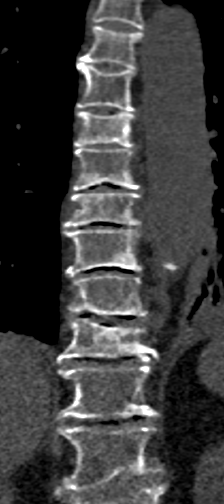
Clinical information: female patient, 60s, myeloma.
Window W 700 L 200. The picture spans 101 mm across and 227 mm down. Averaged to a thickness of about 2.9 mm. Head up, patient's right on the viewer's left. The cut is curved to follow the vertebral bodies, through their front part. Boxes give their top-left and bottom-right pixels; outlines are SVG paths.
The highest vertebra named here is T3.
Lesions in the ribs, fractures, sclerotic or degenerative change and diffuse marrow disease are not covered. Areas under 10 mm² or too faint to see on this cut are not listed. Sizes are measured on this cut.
Coronal CT reformat of the spine, standard (polyenergetic) image; low-dose, no contrast.
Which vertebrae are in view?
Vertebrae in view: T3 to L2.
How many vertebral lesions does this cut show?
Five focal osteolytic lesions.
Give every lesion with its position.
- Partly shown focal osteolytic lesion, at x1=118 y1=0 x2=134 y2=19.
- 10 x 6 mm focal osteolytic lesion, at x1=95 y1=40 x2=109 y2=56.
- 14 x 7 mm focal osteolytic lesion, at x1=99 y1=78 x2=124 y2=101.
- 8 x 6 mm focal osteolytic lesion, at x1=114 y1=196 x2=128 y2=212.
- 12 x 10 mm focal osteolytic lesion, at x1=81 y1=458 x2=103 y2=483.